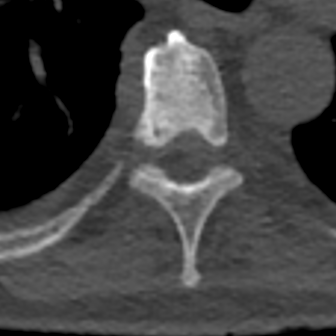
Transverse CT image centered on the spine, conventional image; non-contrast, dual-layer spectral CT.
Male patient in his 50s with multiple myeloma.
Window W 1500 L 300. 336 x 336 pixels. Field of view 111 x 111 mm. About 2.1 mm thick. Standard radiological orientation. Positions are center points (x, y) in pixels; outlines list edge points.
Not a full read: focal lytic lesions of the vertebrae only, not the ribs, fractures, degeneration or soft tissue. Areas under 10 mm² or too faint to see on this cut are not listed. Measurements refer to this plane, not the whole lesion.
The slice lies in the thoracic spine.
Spine lesions on this image:
Osteolytic lesion, 13 x 4 mm, at center (207, 75).
Total: one osteolytic lesion.